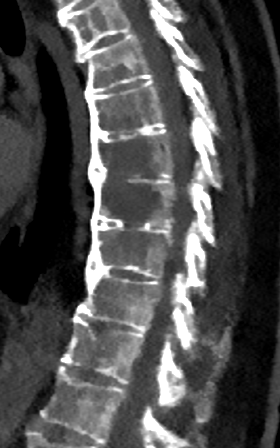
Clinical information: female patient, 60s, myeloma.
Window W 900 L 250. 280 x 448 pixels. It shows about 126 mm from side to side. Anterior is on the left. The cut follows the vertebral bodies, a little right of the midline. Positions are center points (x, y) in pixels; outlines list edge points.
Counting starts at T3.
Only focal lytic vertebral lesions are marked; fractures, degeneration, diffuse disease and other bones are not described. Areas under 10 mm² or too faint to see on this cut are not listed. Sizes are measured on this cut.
Spine CT, sagittal reformat, 40 keV virtual monoenergetic image; unenhanced low-dose dual-energy scan.
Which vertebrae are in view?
The image shows T3 to L1.
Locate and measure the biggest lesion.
27 x 18 mm focal osteolytic lesion, in 2 parts (size of the first), outline (107, 181) (146, 183) (152, 191) (160, 195) (156, 208) (142, 222) (126, 222) (112, 215) (101, 199) (101, 191) and outline (137, 138) (144, 139) (150, 146) (148, 166) (152, 173) (143, 175) (141, 172) (110, 172) (99, 158) (99, 142) (116, 143).
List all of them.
12 x 5 mm focal osteolytic lesion, in 2 parts (size of the first), center (84, 28) and center (99, 19).
8 x 6 mm focal osteolytic lesion, at center (117, 72).
27 x 18 mm focal osteolytic lesion, in 2 parts (size of the first), outline (107, 181) (146, 183) (152, 191) (160, 195) (156, 208) (142, 222) (126, 222) (112, 215) (101, 199) (101, 191) and outline (137, 138) (144, 139) (150, 146) (148, 166) (152, 173) (143, 175) (141, 172) (110, 172) (99, 158) (99, 142) (116, 143).
23 x 13 mm focal osteolytic lesion, at center (123, 245).
14 x 7 mm focal osteolytic lesion, at center (102, 295).